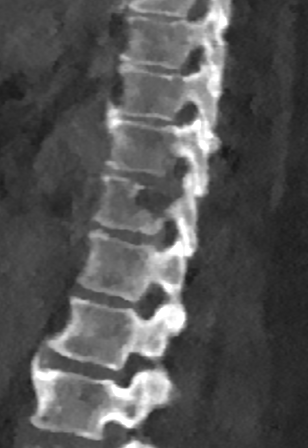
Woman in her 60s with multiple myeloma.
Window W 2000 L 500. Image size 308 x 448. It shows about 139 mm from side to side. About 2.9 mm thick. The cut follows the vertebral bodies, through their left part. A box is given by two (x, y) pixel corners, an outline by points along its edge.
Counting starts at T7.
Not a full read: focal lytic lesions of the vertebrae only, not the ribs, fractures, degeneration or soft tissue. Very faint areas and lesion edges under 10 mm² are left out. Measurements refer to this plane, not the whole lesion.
Sagittal reconstruction of a spine CT, virtual monoenergetic reconstruction at 40 keV; unenhanced low-dose dual-energy scan.
Vertebrae in view: T7 to L2.
Recorded lesions:
[{"label": "focal osteolytic lesion", "size": "8 mm", "location": "(144, 132)-(162, 148)"},
{"label": "focal osteolytic lesion", "size": "23 mm", "location": "(135, 179)-(182, 212)"},
{"label": "focal osteolytic lesion", "size": "9 mm", "location": "(102, 271)-(120, 286)"},
{"label": "focal osteolytic lesion", "size": "12 mm", "location": "(79, 385)-(101, 407)"}]